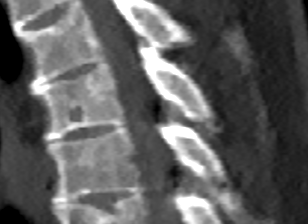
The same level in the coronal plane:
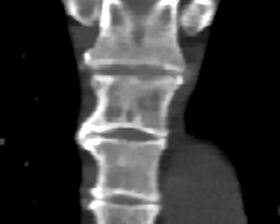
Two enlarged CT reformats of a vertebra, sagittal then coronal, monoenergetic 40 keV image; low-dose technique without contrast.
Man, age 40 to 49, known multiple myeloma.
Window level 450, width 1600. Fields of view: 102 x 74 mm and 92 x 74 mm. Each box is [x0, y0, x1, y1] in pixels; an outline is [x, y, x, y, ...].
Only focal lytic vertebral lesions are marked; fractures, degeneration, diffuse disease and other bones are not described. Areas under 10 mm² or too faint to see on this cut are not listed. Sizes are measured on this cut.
The pictures show the thoracic spine.
Centered on T4. Also in view: T2, T3, T5 and T6.
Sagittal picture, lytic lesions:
0.5 x 0.4 cm lytic lesion, at [70, 108, 82, 121]. Lytic lesion, partly visible, at [70, 209, 79, 223].
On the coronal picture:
0.7 x 0.3 cm lytic lesion, at [112, 5, 122, 25]. Lytic lesion, 0.8 x 0.6 cm, at [138, 92, 158, 111].